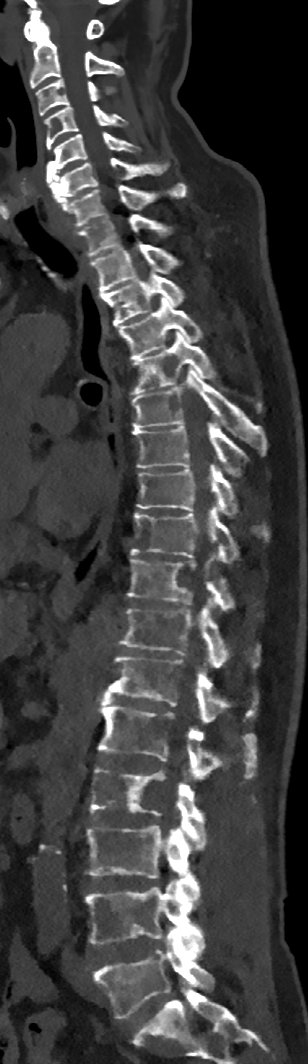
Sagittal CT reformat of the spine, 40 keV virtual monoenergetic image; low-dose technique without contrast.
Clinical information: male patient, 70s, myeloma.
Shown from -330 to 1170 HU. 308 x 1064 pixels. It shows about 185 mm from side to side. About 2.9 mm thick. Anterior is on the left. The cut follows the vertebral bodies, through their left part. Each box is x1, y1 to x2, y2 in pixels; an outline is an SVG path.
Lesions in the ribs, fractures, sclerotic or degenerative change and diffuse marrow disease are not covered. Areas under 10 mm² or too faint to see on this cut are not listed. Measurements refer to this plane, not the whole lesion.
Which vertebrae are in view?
Levels shown: C1 to L5.
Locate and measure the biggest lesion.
Osteolytic lesion, 3.5 x 1.4 cm, outline M107 832H120L123 834L135 832L143 840L146 838V835H152L153 840L151 842H143L135 849H125L120 853H101L98 856L99 846L97 841Z.
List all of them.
- Osteolytic lesion, 0.5 x 0.4 cm, at x1=58 y1=88 x2=65 y2=94.
- Osteolytic lesion, 1.2 x 0.8 cm, at x1=50 y1=118 x2=62 y2=137.
- Osteolytic lesion, 0.7 x 0.5 cm, at x1=63 y1=150 x2=70 y2=159.
- Osteolytic lesion, 0.7 x 0.4 cm, at x1=117 y1=166 x2=124 y2=175.
- Osteolytic lesion, 1.0 x 0.5 cm, at x1=115 y1=302 x2=125 y2=316.
- Osteolytic lesion, 0.7 x 0.6 cm, at x1=136 y1=294 x2=145 y2=304.
- Osteolytic lesion, 1.8 x 0.9 cm, at x1=124 y1=328 x2=144 y2=352.
- Osteolytic lesion, 1.0 x 0.7 cm, at x1=145 y1=375 x2=158 y2=387.
- Osteolytic lesion, 1.4 x 1.0 cm, at x1=162 y1=355 x2=179 y2=376.
- Osteolytic lesion, 1.1 x 0.6 cm, at x1=169 y1=395 x2=178 y2=412.
- Osteolytic lesion, 0.6 x 0.3 cm, at x1=143 y1=437 x2=148 y2=446.
- Osteolytic lesion, 0.6 x 0.3 cm, at x1=148 y1=450 x2=154 y2=457.
- Osteolytic lesion, 1.5 x 0.9 cm, at x1=146 y1=480 x2=161 y2=501.
- Osteolytic lesion, 1.9 x 0.8 cm, at x1=137 y1=520 x2=150 y2=550.
- Osteolytic lesion, 1.4 x 0.9 cm, at x1=177 y1=564 x2=191 y2=586.
- Osteolytic lesion, 0.4 x 0.3 cm, at x1=138 y1=614 x2=143 y2=620.
- Osteolytic lesion, 1.2 x 0.9 cm, at x1=151 y1=718 x2=169 y2=733.
- Osteolytic lesion, 2.4 x 1.9 cm, seen as 2 separate areas, of which the first was measured, outline M99 773L117 776L124 780L126 787L123 791L126 799L125 803L116 802L114 799H109L104 804L96 802V791L94 786Z and x1=140 y1=780 x2=161 y2=809.
- Osteolytic lesion, 3.5 x 1.4 cm, outline M107 832H120L123 834L135 832L143 840L146 838V835H152L153 840L151 842H143L135 849H125L120 853H101L98 856L99 846L97 841Z.
- Osteolytic lesion, 2.6 x 1.6 cm, seen as 2 separate areas, of which the first was measured, outline M98 898L108 900L110 908L117 912L118 919L122 921L119 935L114 937L112 935H107L97 938L100 934L97 929L95 911V904Z and x1=132 y1=896 x2=157 y2=931.